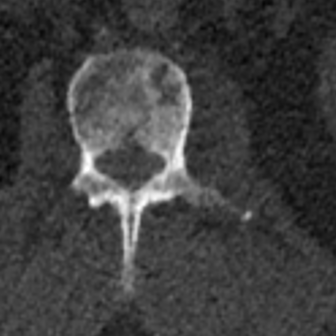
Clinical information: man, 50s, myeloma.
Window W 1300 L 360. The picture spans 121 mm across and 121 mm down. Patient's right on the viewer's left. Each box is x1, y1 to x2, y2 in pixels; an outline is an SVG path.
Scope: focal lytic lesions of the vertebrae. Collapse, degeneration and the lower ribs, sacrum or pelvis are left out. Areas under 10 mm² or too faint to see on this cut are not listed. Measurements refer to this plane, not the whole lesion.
Transverse CT image centered on the spine, standard (polyenergetic) image; unenhanced low-dose dual-energy scan.
Region: lumbar spine.
Vertebra: x1=67 y1=49 x2=250 y2=289.
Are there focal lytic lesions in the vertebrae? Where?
10 by 5 mm lytic lesion, at x1=82 y1=73 x2=106 y2=91. Lytic lesion, 14 by 8 mm, outline M163 65L166 66V72L161 82L166 87L177 88L173 102H160L162 91L151 82V74L154 69Z.
Total: two lytic lesions. Largest: 14 by 8 mm.